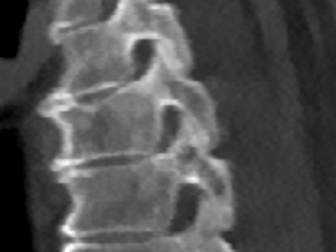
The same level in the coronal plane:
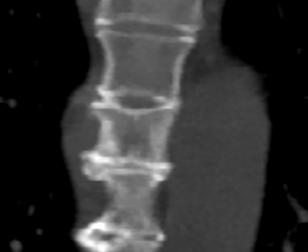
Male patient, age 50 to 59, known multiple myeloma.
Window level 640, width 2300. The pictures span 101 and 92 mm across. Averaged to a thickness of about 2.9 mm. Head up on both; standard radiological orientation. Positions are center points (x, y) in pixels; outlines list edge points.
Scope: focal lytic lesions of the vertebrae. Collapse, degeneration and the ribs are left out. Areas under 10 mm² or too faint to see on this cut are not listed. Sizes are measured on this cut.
Spine CT, one level in sagittal and coronal reformats, monoenergetic 40 keV image; low-dose technique without contrast.
Region: thoracic spine.
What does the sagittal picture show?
18 by 10 mm focal lytic lesion, outline (103, 107) (108, 107) (112, 111) (106, 118) (108, 138) (105, 141) (109, 142) (107, 149) (96, 151) (89, 140) (86, 146) (78, 145) (80, 156) (74, 155) (72, 143) (76, 132) (89, 129) (96, 113).
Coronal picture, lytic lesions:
12 by 9 mm focal lytic lesion, outline (125, 127) (132, 127) (139, 132) (141, 138) (147, 140) (152, 156) (150, 158) (140, 157) (138, 150) (132, 150) (124, 156) (121, 154) (118, 136) (125, 132).
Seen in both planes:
The lesion at center (92, 131) (sagittal) is the one at center (135, 142) (coronal): 12 mm front to back, 10 mm side to side, 15 mm tall.